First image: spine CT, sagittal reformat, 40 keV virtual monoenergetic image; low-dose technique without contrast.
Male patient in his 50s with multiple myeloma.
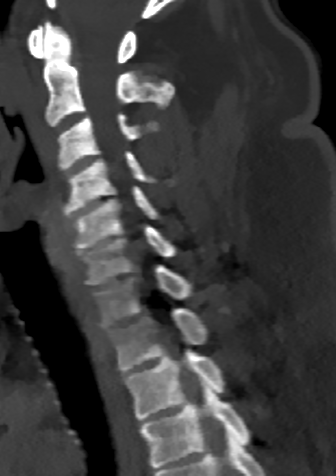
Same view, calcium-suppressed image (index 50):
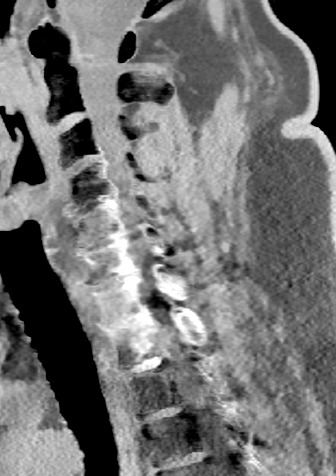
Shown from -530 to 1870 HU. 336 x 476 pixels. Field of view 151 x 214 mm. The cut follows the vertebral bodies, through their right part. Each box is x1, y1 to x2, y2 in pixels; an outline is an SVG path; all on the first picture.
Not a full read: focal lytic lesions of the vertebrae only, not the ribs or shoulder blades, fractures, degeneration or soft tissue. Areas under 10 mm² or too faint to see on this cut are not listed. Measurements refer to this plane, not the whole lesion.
Vertebrae in view: C1 to T4.
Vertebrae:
C1: x1=27 y1=27 x2=135 y2=62
C2: x1=42 y1=23 x2=174 y2=125
C3: x1=58 y1=114 x2=156 y2=168
C4: x1=64 y1=152 x2=149 y2=213
C5: x1=76 y1=187 x2=156 y2=247
C6: x1=77 y1=225 x2=174 y2=283
C7: x1=93 y1=265 x2=191 y2=327
T1: x1=107 y1=309 x2=206 y2=370
T2: x1=125 y1=350 x2=224 y2=419
T3: x1=140 y1=385 x2=250 y2=466
T4: x1=155 y1=433 x2=263 y2=475
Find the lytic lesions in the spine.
No focal lytic lesion is marked on this image.